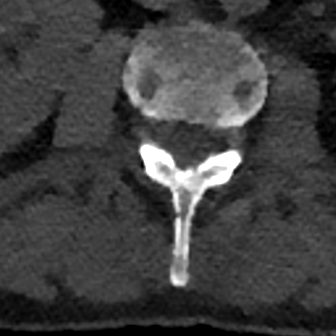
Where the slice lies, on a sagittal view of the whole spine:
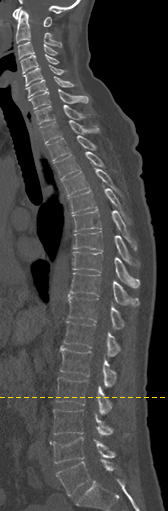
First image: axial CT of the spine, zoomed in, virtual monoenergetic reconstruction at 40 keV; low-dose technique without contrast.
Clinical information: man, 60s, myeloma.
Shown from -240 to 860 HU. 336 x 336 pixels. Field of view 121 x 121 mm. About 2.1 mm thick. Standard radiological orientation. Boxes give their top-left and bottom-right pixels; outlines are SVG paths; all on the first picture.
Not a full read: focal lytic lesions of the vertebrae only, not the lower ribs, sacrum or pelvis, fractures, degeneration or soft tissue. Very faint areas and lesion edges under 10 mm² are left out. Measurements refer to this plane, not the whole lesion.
The slice passes through L2.
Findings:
| Label | Size on this cut | Position |
|---|---|---|
| focal osteolytic lesion | 12 x 7 mm | x1=139 y1=66 x2=159 y2=98 |
| focal osteolytic lesion | 9 x 5 mm | x1=233 y1=82 x2=256 y2=96 |